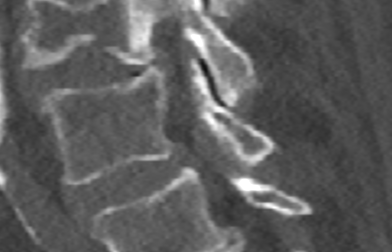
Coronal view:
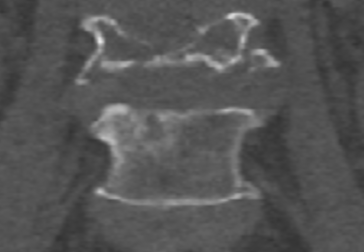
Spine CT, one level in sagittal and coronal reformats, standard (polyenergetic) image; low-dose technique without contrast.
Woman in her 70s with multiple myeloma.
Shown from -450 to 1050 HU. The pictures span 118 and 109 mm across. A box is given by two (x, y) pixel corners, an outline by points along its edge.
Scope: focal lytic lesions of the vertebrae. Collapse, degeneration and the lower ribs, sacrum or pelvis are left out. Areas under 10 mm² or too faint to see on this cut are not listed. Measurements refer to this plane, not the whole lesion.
Region: lumbar spine.
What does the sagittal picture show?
- Partly shown focal osteolytic lesion, outline (110, 0) (119, 0) (121, 5) (119, 17) (125, 36) (124, 49) (118, 46) (89, 47) (97, 36) (83, 28) (76, 33) (65, 34) (57, 46) (48, 48) (39, 45) (38, 37) (42, 30) (39, 3) (47, 3) (72, 14) (78, 11) (88, 14); about 40 HU inside.
- 13 by 10 mm focal osteolytic lesion, at (64, 97)-(105, 130); about 30 HU inside.
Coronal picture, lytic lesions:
- 36 by 13 mm focal osteolytic lesion, in 3 parts (size of the first), outline (159, 13) (220, 15) (196, 25) (191, 32) (190, 42) (178, 42) (173, 38) (170, 49) (163, 53) (156, 49) (151, 57) (146, 52) (135, 58) (114, 56) (112, 52) (108, 52) (111, 43) (101, 29) (102, 24) (106, 31) (152, 48) (153, 37) (147, 38) (147, 26), (195, 21)-(237, 51) and (93, 64)-(123, 86); about 30 HU inside.
- 18 by 11 mm focal osteolytic lesion, at (183, 115)-(230, 155); about 40 HU inside.
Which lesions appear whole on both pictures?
The lesion at (64, 97)-(105, 130) (sagittal) is the one at (183, 115)-(230, 155) (coronal): 12 mm front to back, 14 mm side to side, 12 mm tall.